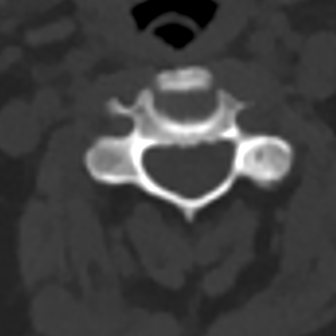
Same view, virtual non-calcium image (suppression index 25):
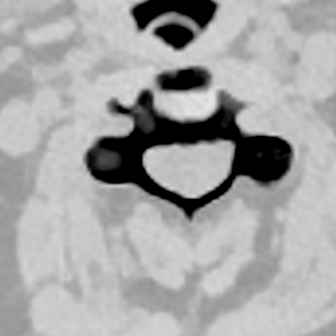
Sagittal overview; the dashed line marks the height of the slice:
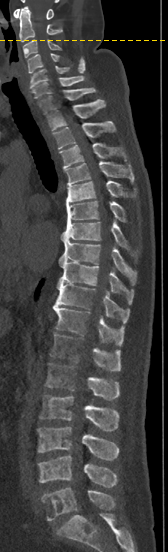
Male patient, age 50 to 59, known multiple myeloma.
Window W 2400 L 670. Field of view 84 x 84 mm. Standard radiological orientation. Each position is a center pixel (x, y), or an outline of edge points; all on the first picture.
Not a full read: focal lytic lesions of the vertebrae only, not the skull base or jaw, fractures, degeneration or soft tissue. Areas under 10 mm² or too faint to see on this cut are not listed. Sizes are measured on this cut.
Top picture: axial CT of the spine, zoomed in, 40 keV virtual monoenergetic image; low-dose technique without contrast.
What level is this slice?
Levels in the slice: C2 and C3.
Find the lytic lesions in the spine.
No lytic lesion is recorded on this cut.